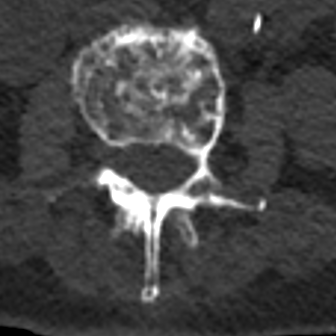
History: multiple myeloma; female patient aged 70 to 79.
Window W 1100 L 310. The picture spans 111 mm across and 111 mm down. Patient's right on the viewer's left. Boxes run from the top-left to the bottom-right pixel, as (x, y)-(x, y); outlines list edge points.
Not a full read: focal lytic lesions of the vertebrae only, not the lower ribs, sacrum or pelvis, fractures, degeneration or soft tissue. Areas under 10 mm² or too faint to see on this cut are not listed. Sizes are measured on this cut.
Axial CT slice, enlarged on the vertebra, standard (polyenergetic) image; low-dose technique without contrast.
Lumbar spine.
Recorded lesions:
| Finding | Size | Location |
|---|---|---|
| focal lytic lesion | 18 x 9 mm | outline (112, 82) (114, 82) (114, 93) (123, 124) (123, 129) (113, 136) (109, 134) (109, 117) (103, 110) (103, 102) (99, 96) (94, 96) (89, 91) (89, 88) (94, 85) (106, 90) |
| focal lytic lesion | 21 x 10 mm | seen as 3 separate areas, of which the first was measured, outline (208, 78) (214, 78) (218, 83) (214, 109) (208, 109) (209, 102) (202, 98) (197, 103) (200, 114) (193, 121) (188, 123) (175, 121) (163, 114) (163, 108) (169, 105) (185, 107) (189, 102) (189, 97), (198, 125)-(212, 141) and (137, 78)-(147, 89) |